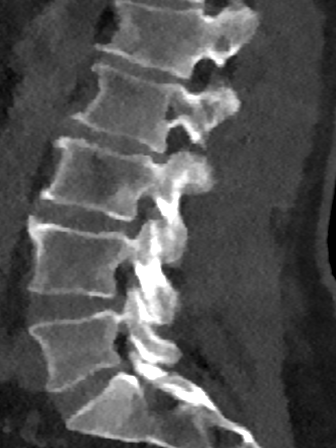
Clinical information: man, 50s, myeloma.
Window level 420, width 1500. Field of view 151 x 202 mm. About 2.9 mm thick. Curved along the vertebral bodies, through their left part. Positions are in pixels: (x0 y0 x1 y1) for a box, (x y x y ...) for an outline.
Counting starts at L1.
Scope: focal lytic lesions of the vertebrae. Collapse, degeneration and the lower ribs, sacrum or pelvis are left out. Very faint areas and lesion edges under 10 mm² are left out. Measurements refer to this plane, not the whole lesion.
Sagittal CT reformat of the spine, virtual monoenergetic reconstruction at 40 keV; low-dose, no contrast.
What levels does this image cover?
The image shows L1 to L5.
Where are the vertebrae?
L1: (95 0 256 77)
L2: (72 64 238 190)
L3: (42 137 197 262)
L4: (29 219 178 323)
L5: (29 289 179 392)
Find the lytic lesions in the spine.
Osteolytic lesion, 12 by 6 mm, at (165 98 180 122).